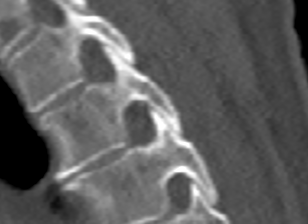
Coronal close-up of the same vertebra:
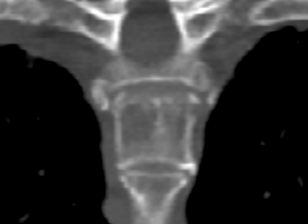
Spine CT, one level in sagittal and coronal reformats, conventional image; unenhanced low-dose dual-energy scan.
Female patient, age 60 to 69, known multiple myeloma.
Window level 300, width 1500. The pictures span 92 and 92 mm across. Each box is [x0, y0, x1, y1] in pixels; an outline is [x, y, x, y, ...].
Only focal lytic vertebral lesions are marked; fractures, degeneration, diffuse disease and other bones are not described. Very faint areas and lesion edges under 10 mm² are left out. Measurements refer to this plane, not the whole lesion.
Region: thoracic spine.
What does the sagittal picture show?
Focal osteolytic lesion, partly visible, at [0, 19, 19, 40]. Focal osteolytic lesion, 10 mm, outline [64, 113, 71, 118, 82, 120, 85, 125, 82, 132, 89, 135, 83, 141, 73, 138, 63, 122]. Focal osteolytic lesion, 7 mm, at [112, 178, 130, 193].
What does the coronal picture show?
Focal osteolytic lesion, 12 mm, at [121, 104, 156, 143]. Focal osteolytic lesion, 7 mm, at [173, 115, 185, 139].
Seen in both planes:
Sagittal [63, 113, 89, 141] matches coronal [173, 115, 185, 139]; AP 8 mm, transverse 4 mm, craniocaudal 8 mm.